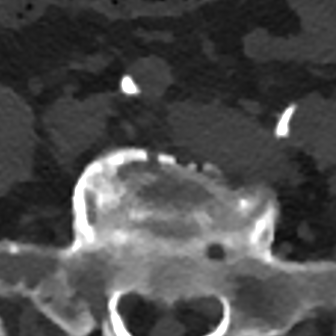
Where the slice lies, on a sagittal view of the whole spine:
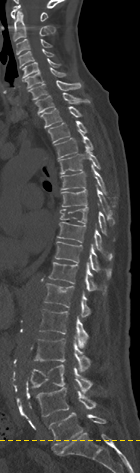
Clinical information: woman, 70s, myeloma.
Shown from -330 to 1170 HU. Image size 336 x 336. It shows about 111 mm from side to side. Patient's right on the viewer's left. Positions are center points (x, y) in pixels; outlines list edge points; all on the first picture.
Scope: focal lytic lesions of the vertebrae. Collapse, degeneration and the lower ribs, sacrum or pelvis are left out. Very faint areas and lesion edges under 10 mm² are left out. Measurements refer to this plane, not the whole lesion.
First image: axial CT of the spine, zoomed in, monoenergetic 40 keV image; unenhanced low-dose dual-energy scan.
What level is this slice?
Level: L5.
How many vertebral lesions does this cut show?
No lytic lesion is recorded on this cut.